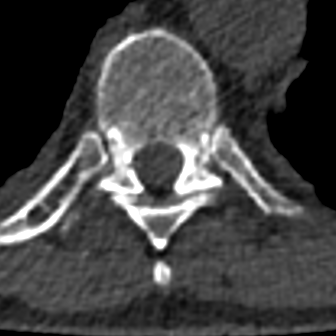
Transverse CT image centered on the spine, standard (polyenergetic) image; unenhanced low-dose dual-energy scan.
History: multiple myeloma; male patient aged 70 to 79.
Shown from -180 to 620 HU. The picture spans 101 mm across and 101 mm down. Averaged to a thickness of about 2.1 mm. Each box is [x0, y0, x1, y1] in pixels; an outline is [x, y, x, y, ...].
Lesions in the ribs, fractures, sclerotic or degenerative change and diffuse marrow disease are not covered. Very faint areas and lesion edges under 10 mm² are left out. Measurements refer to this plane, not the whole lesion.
Region: thoracic spine.
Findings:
No lytic lesion was outlined on this cut.